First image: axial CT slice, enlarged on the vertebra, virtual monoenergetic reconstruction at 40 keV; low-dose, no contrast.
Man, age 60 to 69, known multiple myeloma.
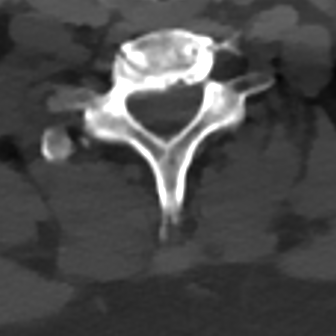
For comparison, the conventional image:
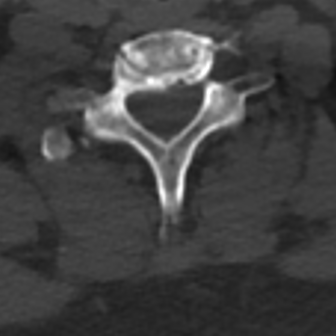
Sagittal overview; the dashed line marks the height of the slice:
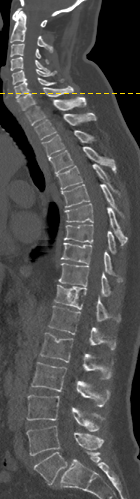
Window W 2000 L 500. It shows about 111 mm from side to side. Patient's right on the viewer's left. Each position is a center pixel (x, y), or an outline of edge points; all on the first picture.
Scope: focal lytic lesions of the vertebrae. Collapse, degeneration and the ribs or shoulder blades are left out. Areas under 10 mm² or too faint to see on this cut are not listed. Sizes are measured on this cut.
The slice cuts parts of C6, C7 and T1.
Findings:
No lytic lesion was outlined on this cut.